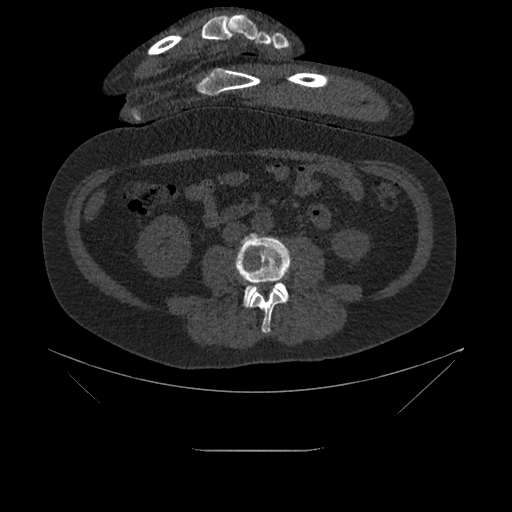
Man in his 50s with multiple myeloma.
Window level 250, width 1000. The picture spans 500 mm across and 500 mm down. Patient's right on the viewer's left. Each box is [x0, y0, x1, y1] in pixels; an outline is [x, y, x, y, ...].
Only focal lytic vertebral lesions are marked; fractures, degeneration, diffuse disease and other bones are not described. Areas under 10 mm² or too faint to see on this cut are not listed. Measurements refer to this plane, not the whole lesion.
Transverse CT image of the body, standard (polyenergetic) image; low-dose, no contrast.
The slice lies in the lumbar spine.
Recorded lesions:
No focal lytic lesion is marked on this image.